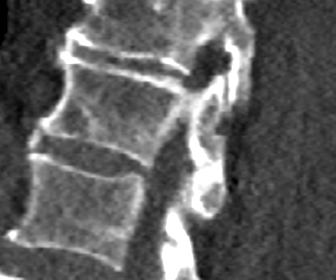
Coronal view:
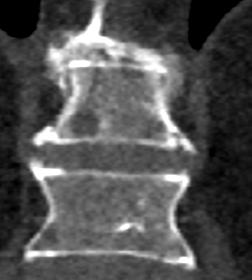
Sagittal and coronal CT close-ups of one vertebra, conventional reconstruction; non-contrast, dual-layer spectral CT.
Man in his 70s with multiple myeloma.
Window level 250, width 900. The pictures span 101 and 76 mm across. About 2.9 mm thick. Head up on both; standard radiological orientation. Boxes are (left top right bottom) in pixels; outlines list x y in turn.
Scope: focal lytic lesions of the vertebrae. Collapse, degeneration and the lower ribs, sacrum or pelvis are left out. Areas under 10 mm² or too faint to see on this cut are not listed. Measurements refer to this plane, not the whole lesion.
The pictures show the thoracic and lumbar spine.
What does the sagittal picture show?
Partly shown focal osteolytic lesion, outline (108 0 143 0 145 6 156 14 146 15 136 21 111 17 105 11).
10 by 6 mm focal osteolytic lesion, outline (70 106 81 111 87 136 82 137 66 129 63 116).
12 by 9 mm focal osteolytic lesion, outline (125 80 138 87 147 86 148 91 137 102 136 110 122 116 115 110 112 100 130 90 129 87 119 86).
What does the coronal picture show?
- 9 by 8 mm focal osteolytic lesion, outline (83 109 89 110 97 117 98 129 95 133 78 136 73 131 70 121).
- 5 by 3 mm focal osteolytic lesion, at (44 229 55 242).
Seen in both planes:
The lesion at (63 106 87 137) (sagittal) is the one at (70 109 98 136) (coronal): 7 mm front to back, 8 mm side to side, 9 mm tall.